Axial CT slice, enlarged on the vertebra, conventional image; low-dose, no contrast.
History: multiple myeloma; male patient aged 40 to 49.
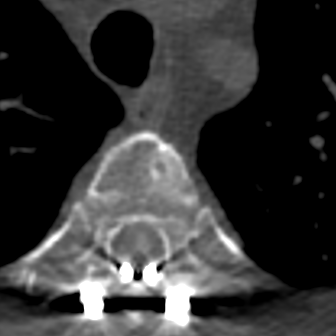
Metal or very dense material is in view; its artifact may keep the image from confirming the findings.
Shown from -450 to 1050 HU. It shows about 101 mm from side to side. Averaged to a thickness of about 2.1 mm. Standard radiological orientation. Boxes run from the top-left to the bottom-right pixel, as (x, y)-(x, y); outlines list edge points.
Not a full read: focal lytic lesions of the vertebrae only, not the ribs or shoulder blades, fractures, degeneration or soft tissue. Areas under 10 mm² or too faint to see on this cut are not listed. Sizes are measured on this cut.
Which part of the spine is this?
Thoracic spine.
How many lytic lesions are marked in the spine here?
No lytic lesion is recorded on this cut.